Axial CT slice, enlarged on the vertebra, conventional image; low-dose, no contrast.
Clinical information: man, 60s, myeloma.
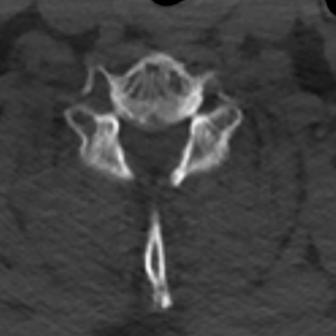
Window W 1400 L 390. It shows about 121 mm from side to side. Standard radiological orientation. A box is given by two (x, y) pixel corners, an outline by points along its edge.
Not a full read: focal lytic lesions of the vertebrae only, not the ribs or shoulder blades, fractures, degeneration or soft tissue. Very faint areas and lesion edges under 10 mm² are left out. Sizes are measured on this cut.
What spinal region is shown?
Cervical and thoracic spine.
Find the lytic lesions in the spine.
- Focal osteolytic lesion, 8 x 3 mm, at (143, 89)-(163, 97).
- Focal osteolytic lesion, 8 x 4 mm, at (170, 71)-(180, 92).